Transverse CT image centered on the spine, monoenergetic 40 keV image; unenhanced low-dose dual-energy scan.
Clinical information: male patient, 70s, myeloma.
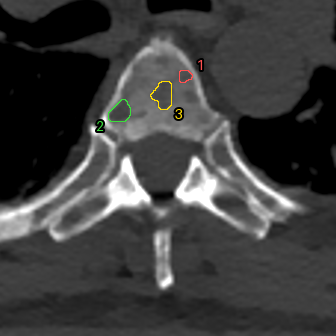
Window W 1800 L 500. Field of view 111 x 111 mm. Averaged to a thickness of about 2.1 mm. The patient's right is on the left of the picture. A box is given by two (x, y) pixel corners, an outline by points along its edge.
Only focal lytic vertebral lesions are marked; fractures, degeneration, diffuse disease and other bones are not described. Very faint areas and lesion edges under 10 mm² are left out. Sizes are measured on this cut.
Thoracic spine.
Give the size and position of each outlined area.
1. Lytic lesion, 4 mm, at (180, 71)-(191, 81).
2. Lytic lesion, 8 mm, outline (122, 100) (129, 108) (128, 116) (124, 120) (111, 120) (109, 113).
3. Lytic lesion, 9 mm, outline (162, 82) (170, 84) (170, 104) (166, 108) (161, 108) (159, 101) (151, 95).